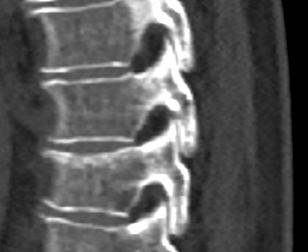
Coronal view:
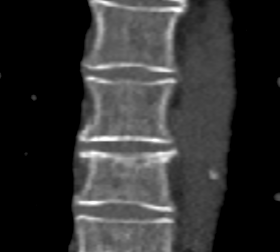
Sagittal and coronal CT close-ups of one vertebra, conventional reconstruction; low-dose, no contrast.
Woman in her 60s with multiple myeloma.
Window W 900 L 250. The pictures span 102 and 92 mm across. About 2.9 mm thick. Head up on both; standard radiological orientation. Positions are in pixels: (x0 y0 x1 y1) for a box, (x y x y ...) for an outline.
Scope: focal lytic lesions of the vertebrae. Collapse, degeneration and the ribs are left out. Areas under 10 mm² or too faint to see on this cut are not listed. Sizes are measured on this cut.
Region: thoracic spine.
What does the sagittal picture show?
- 8 by 4 mm lytic lesion, at (116 191 133 209).
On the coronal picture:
- 7 by 5 mm lytic lesion, at (147 85 162 104).